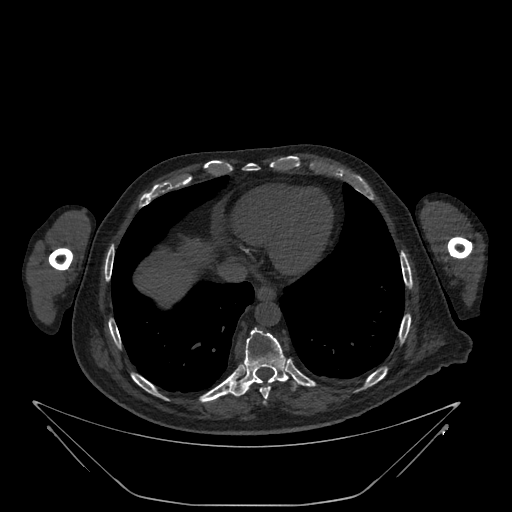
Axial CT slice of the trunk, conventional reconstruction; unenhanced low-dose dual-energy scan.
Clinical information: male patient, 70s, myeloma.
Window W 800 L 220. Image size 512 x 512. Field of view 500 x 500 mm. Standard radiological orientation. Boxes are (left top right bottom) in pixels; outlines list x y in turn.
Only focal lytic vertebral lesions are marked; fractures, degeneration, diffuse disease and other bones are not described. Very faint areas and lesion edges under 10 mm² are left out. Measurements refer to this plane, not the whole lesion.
Thoracic spine.
The slice cuts parts of T9 and T10.
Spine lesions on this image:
26 by 24 mm osteolytic lesion, outline (254 333 259 333 262 336 266 336 270 340 270 346 272 348 273 347 273 351 271 352 270 350 264 356 260 357 255 355 250 356 248 346 249 341 253 337); mean about 40 HU.
Summary: one osteolytic lesion.